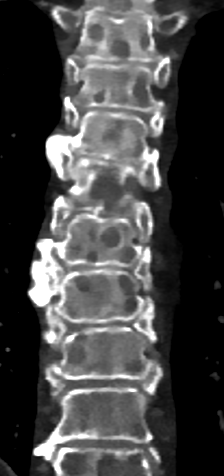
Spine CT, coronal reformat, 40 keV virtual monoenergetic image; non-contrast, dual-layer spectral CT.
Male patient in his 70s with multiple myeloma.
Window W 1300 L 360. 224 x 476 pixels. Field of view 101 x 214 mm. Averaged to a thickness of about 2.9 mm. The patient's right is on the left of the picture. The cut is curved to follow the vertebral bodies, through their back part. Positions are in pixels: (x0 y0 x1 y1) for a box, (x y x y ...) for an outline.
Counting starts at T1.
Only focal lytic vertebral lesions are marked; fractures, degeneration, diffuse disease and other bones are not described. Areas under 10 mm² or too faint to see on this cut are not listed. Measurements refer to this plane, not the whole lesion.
Levels shown: T1 to T10.
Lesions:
- Osteolytic lesion, 8 x 6 mm, at (88 25 101 40).
- Osteolytic lesion, 9 x 7 mm, at (112 41 129 56).
- Osteolytic lesion, 8 x 5 mm, at (139 33 149 49).
- Osteolytic lesion, 6 x 4 mm, at (94 90 103 102).
- Osteolytic lesion, 7 x 4 mm, at (113 71 127 80).
- Osteolytic lesion, 14 x 7 mm, at (133 76 149 106).
- Osteolytic lesion, 12 x 7 mm, at (103 120 122 138).
- Osteolytic lesion, 8 x 6 mm, at (122 177 136 193).
- Osteolytic lesion, 14 x 9 mm, at (89 227 119 247).
- Osteolytic lesion, 4 x 3 mm, at (126 250 133 257).
- Osteolytic lesion, 8 x 5 mm, at (75 277 90 291).
- Osteolytic lesion, 17 x 6 mm, at (120 275 136 310).
- Osteolytic lesion, 15 x 9 mm, at (67 334 86 364).
- Osteolytic lesion, 8 x 5 mm, at (126 364 141 374).
- Osteolytic lesion, 11 x 4 mm, at (72 396 88 414).
- Osteolytic lesion, partly visible, at (61 454 86 475).
- Osteolytic lesion, partly visible, at (96 453 145 475).